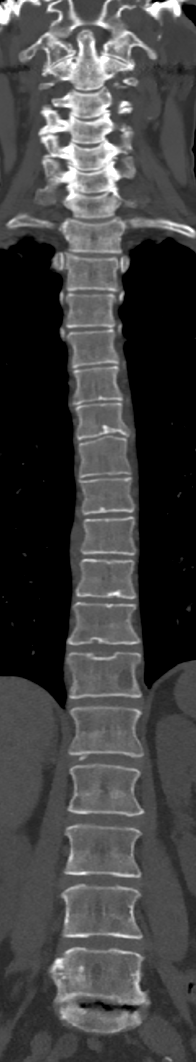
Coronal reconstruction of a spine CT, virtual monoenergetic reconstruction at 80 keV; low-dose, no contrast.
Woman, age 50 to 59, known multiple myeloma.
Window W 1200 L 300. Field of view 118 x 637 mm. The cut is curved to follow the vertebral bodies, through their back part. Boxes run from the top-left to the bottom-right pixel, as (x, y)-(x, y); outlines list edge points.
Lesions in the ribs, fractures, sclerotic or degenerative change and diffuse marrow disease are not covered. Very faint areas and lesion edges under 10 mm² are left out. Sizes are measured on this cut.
Levels shown: C1 to L5.
Vertebrae:
C1: (19, 30)-(156, 68); C2: (39, 30)-(137, 89); C3: (42, 88)-(131, 117); C4: (38, 108)-(131, 142); C5: (41, 134)-(132, 170); C6: (42, 158)-(135, 192); C7: (35, 181)-(136, 218); T1: (63, 218)-(124, 252); T2: (66, 255)-(117, 290); T3: (66, 293)-(114, 327); T4: (68, 330)-(117, 366); T5: (74, 366)-(122, 403); T6: (76, 403)-(128, 439); T7: (79, 437)-(130, 476); T8: (81, 478)-(135, 514); T9: (81, 517)-(135, 554); T10: (76, 559)-(135, 598); T11: (68, 602)-(140, 644); T12: (66, 652)-(141, 698); L1: (69, 707)-(143, 756); L2: (68, 764)-(143, 815); L3: (64, 825)-(140, 876); L4: (61, 884)-(141, 938); L5: (50, 947)-(148, 1004)
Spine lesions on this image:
[{"label": "focal lytic lesion", "size": "0.7 x 0.4 cm", "location": "(79, 631)-(88, 637)"},
{"label": "focal lytic lesion", "size": "1.1 x 0.9 cm", "location": "(118, 670)-(132, 686)"},
{"label": "focal lytic lesion", "size": "0.6 x 0.4 cm", "location": "(74, 798)-(80, 806)"},
{"label": "focal lytic lesion", "size": "0.6 x 0.5 cm", "location": "(111, 920)-(119, 927)"},
{"label": "focal lytic lesion", "size": "0.6 x 0.5 cm", "location": "(120, 905)-(128, 912)"}]